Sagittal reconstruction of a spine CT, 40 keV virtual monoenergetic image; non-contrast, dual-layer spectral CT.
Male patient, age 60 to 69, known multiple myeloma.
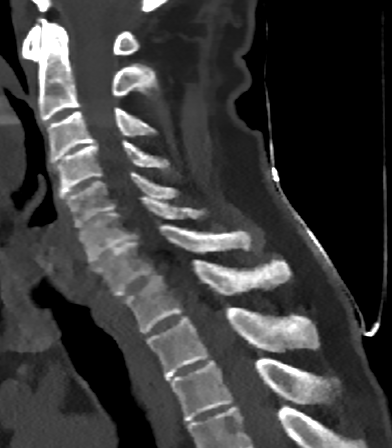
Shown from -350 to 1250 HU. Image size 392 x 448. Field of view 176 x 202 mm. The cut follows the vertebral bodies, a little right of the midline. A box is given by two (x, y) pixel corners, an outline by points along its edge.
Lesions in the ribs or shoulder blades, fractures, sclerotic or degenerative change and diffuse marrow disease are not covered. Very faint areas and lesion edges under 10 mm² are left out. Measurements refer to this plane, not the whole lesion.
Vertebrae in view: C1 to T4.
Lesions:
[{"label": "lytic lesion", "size": "6 mm", "location": "(52, 86)-(63, 94)"},
{"label": "lytic lesion", "size": "11 mm", "location": "(224, 416)-(245, 433)"}]